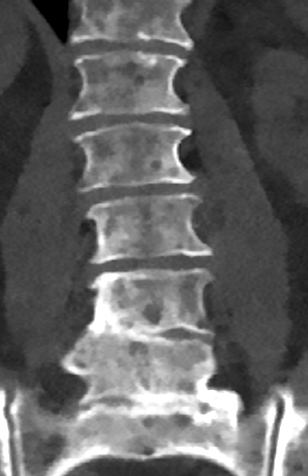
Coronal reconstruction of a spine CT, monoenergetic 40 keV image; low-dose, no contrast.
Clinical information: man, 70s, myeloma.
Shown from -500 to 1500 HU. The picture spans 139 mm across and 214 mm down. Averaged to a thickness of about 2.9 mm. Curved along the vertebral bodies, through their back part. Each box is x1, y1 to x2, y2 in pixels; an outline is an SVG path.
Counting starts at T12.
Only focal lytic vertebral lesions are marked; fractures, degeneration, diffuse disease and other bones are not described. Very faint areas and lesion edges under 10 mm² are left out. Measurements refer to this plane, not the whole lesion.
Levels shown: T12 to L5.
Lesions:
Focal lytic lesion, 14 mm, outline M129 62H133L136 65L134 70L143 77V83L139 86H134L131 78L116 69L117 67H123Z.
Focal lytic lesion, 5 mm, at x1=99 y1=148 x2=108 y2=156.
Focal lytic lesion, 15 mm, at x1=144 y1=290 x2=163 y2=322.
Focal lytic lesion, 9 mm, at x1=129 y1=342 x2=147 y2=355.
Focal lytic lesion, 6 mm, at x1=181 y1=383 x2=193 y2=391.